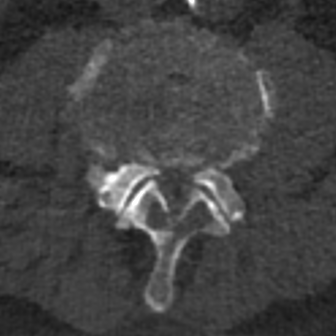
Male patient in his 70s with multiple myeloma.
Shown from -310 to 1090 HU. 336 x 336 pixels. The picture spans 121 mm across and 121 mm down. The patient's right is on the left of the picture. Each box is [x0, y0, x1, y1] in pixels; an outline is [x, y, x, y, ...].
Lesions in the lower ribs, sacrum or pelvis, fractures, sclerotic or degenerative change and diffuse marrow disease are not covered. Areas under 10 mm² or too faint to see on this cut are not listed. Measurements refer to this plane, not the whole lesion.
Transverse CT image centered on the spine, standard (polyenergetic) image; unenhanced low-dose dual-energy scan.
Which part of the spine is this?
Lumbar spine.
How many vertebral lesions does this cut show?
One lytic lesion.
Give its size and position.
Lytic lesion, 14 mm, seen as 2 separate areas, of which the first was measured, outline [199, 204, 202, 204, 207, 211, 209, 222, 200, 228, 192, 228, 187, 233, 176, 233, 173, 230, 175, 222, 183, 222, 186, 216] and [151, 204, 166, 225]; mean about 40 HU.